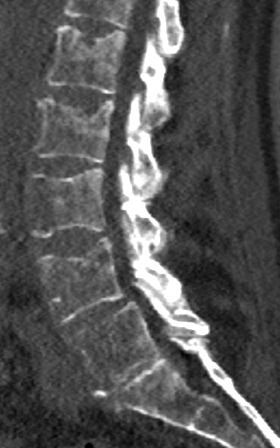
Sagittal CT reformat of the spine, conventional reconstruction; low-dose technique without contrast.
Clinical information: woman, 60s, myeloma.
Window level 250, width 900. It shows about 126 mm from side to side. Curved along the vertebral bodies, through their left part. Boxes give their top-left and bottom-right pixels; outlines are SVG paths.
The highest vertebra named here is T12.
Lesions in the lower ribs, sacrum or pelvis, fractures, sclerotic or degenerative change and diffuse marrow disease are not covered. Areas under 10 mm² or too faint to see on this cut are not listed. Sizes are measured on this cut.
Vertebrae in view: T12 to L5.
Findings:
| Label | Size on this cut | Position |
|---|---|---|
| osteolytic lesion | 7 x 4 mm | x1=80 y1=3 x2=95 y2=12 |
| osteolytic lesion | 12 x 6 mm | x1=52 y1=62 x2=74 y2=80 |
| osteolytic lesion | 23 x 16 mm | outline M39 178L44 179V183L40 185L39 188L45 192L48 190H59L66 186L70 187V192L65 197L56 194L50 198V204L52 206L51 219L54 223L46 229H43L45 222L36 211V197L34 195L36 192L34 190V184Z |
| osteolytic lesion | 10 x 4 mm | in 2 parts (size of the first), x1=75 y1=265 x2=96 y2=275 and x1=97 y1=252 x2=109 y2=262 |
| osteolytic lesion | 8 x 5 mm | x1=119 y1=328 x2=131 y2=344 |